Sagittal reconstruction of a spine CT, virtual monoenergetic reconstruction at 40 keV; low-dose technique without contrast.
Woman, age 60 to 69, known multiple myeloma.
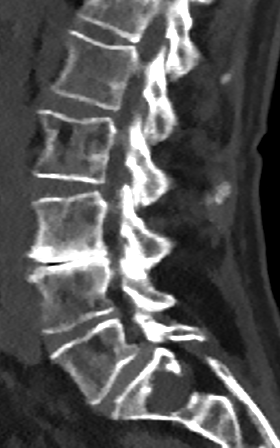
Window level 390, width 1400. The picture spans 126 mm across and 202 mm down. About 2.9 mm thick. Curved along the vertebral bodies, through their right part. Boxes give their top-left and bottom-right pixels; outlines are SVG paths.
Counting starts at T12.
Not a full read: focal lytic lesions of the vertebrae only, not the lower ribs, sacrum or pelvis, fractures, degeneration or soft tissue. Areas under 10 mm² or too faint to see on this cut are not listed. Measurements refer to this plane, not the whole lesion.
Levels shown: T12 to L5.
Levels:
T12: x1=79 y1=0 x2=195 y2=76; L1: x1=52 y1=31 x2=173 y2=142; L2: x1=33 y1=111 x2=228 y2=204; L3: x1=30 y1=185 x2=169 y2=268; L4: x1=31 y1=253 x2=173 y2=333; L5: x1=53 y1=314 x2=202 y2=403
Findings:
- Focal lytic lesion, 1.9 x 0.8 cm, at x1=56 y1=121 x2=73 y2=163.
- Focal lytic lesion, 2.0 x 1.0 cm, outline M101 122H107L106 128L108 132L104 135L106 137L105 146L103 148H97L96 140L93 138L89 146L90 155L80 156L84 150L83 143L87 134L95 133Z.
- Focal lytic lesion, 0.9 x 0.7 cm, seen as 2 separate areas, of which the first was measured, x1=81 y1=206 x2=95 y2=224 and x1=64 y1=214 x2=74 y2=220.
- Focal lytic lesion, 0.5 x 0.4 cm, at x1=94 y1=300 x2=102 y2=310.
- Focal lytic lesion, 1.4 x 0.8 cm, outline M70 348H75L78 352H81L82 357L90 359L87 363L89 371L77 372V367L71 360L75 355L67 352Z.
- Focal lytic lesion, 1.5 x 0.7 cm, outline M94 336H99L105 345H113L112 349L115 354L113 361H109L103 352H96L88 344V341Z.